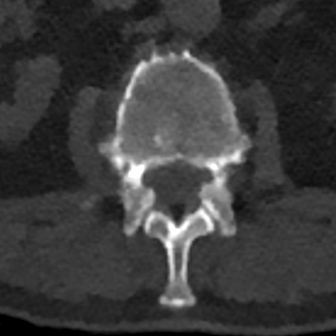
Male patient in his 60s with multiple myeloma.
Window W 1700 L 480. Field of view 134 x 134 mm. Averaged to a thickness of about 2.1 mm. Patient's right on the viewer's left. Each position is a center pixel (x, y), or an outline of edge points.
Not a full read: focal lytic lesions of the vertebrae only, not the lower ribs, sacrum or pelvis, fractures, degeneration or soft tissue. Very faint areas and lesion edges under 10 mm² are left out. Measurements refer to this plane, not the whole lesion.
Axial CT slice, enlarged on the vertebra, monoenergetic 40 keV image; unenhanced low-dose dual-energy scan.
Lumbar spine.
The slice cuts parts of L1 and L2.
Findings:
Lytic lesion, 1.2 x 0.7 cm, at center (213, 121).
Summary: one lytic lesion.